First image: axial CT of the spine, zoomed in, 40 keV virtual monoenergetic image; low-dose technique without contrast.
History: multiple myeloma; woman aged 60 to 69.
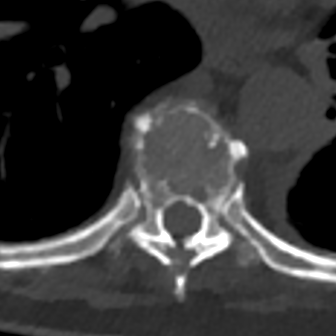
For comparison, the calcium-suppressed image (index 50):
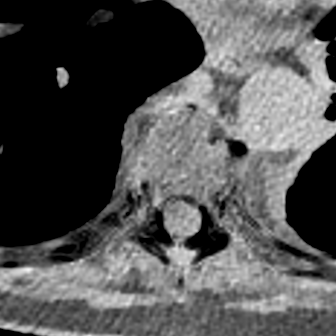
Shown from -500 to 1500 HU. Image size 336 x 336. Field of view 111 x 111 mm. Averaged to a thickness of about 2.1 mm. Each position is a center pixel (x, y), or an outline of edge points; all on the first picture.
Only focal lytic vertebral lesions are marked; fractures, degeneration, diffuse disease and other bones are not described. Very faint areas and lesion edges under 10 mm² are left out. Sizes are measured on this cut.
Region: thoracic spine.
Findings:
Focal lytic lesion, 6 by 5 mm, at center (198, 193).